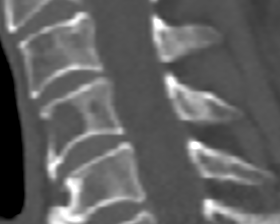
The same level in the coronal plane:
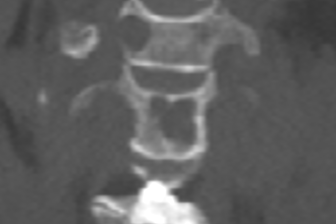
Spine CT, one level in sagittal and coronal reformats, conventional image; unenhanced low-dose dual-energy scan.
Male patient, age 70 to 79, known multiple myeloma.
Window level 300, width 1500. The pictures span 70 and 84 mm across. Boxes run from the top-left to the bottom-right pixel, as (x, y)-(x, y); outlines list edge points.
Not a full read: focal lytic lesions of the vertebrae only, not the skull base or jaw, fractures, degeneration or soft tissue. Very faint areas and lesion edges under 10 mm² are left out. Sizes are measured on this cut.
Cervical spine.
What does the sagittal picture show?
1.2 x 0.8 cm lytic lesion, at (52, 103)-(82, 149).
0.6 x 0.5 cm lytic lesion, at (86, 181)-(105, 203).
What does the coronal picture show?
1.0 x 0.8 cm lytic lesion, at (112, 15)-(150, 50).
1.4 x 1.0 cm lytic lesion, at (151, 97)-(192, 144).
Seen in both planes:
Sagittal (52, 103)-(82, 149) matches coronal (151, 97)-(192, 144); AP 8 mm, transverse 10 mm, craniocaudal 12 mm.